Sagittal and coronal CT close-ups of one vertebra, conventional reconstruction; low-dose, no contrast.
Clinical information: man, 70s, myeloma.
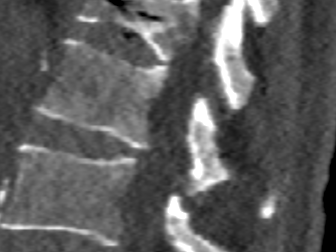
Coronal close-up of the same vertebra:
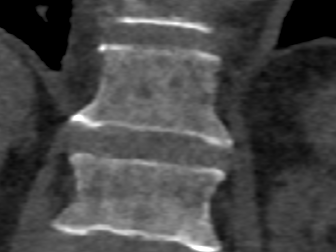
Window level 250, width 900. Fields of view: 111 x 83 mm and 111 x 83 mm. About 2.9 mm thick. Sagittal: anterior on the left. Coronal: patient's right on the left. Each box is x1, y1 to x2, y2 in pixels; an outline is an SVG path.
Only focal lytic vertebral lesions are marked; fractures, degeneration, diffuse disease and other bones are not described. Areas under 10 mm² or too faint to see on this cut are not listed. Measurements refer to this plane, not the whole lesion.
The pictures show the thoracic and lumbar spine.
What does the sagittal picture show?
Focal osteolytic lesion, 0.7 x 0.6 cm, at x1=79 y1=77 x2=99 y2=97.
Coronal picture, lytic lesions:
Focal osteolytic lesion, 0.7 x 0.6 cm, at x1=136 y1=77 x2=153 y2=98.
Focal osteolytic lesion, 0.8 x 0.4 cm, at x1=190 y1=92 x2=212 y2=104.
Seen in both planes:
Sagittal x1=79 y1=77 x2=99 y2=97 matches coronal x1=136 y1=77 x2=153 y2=98; AP 7 mm, transverse 6 mm, craniocaudal 7 mm.